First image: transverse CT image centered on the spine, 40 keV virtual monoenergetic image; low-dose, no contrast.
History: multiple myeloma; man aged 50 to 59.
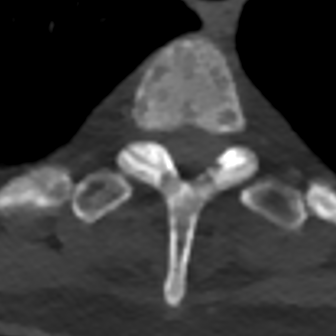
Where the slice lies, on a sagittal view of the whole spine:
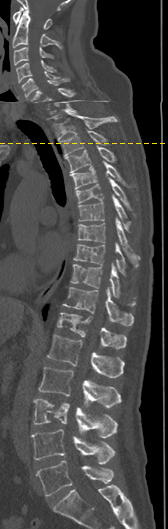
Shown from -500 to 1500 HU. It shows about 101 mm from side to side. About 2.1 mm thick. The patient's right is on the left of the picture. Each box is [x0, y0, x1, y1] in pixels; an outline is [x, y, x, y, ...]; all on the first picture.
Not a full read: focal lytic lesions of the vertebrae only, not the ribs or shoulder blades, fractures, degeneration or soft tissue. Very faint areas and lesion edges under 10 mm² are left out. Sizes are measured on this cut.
The slice cuts parts of T3 and T4.
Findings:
Osteolytic lesion, 5 by 3 mm, at [154, 66, 165, 80]. 5 by 4 mm osteolytic lesion, at [220, 110, 235, 124].
Summary: two osteolytic lesions.